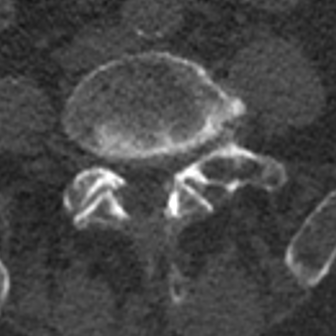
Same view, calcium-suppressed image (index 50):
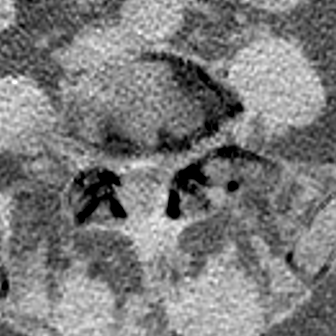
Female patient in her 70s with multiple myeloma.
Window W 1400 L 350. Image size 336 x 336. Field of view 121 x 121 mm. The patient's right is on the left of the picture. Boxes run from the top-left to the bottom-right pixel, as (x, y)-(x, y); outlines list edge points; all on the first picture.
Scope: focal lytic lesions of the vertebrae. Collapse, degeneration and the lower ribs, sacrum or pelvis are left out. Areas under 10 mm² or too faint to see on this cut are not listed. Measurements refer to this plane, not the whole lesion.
Top picture: axial CT of the spine, zoomed in, conventional image; low-dose technique without contrast.
The slice lies in the lumbar spine.
Levels in the slice: L4 and L5.
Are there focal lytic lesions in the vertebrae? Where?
8 by 5 mm osteolytic lesion, at (240, 163)-(261, 178).
Summary: one osteolytic lesion.